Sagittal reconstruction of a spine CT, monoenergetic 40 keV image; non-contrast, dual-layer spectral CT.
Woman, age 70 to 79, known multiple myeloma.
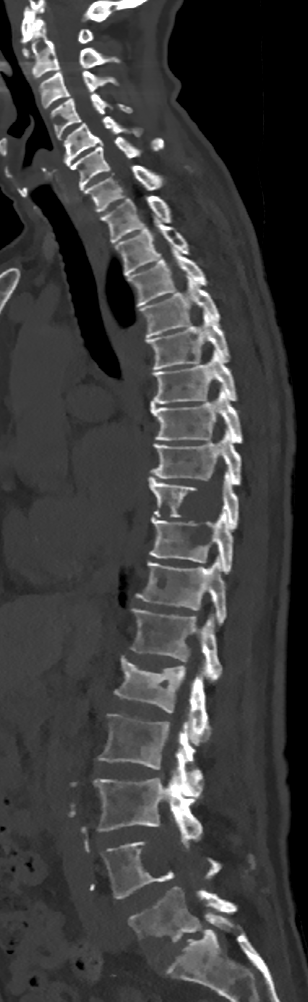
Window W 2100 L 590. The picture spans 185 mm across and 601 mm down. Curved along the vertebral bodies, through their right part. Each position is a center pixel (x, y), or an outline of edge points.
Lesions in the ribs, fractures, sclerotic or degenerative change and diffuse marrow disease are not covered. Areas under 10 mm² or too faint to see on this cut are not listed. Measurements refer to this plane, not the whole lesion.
Levels shown: C1 to L5.
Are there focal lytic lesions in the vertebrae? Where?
8 mm focal osteolytic lesion, at center (41, 45).
8 mm focal osteolytic lesion, at center (59, 119).
5 mm focal osteolytic lesion, at center (81, 166).
6 mm focal osteolytic lesion, at center (118, 213).
9 mm focal osteolytic lesion, at center (174, 236).
7 mm focal osteolytic lesion, at center (190, 355).
6 mm focal osteolytic lesion, at center (168, 386).
5 mm focal osteolytic lesion, at center (174, 458).
6 mm focal osteolytic lesion, at center (198, 468).
30 mm focal osteolytic lesion, in 2 parts (size of the first), outline (198, 487) (220, 487) (220, 506) (203, 505) (196, 507) (190, 515) (180, 514) (177, 509) (182, 503) (183, 498) (188, 492) (197, 491) and center (164, 509).
18 mm focal osteolytic lesion, at center (196, 536).
9 mm focal osteolytic lesion, at center (161, 581).
14 mm focal osteolytic lesion, at center (148, 634).
6 mm focal osteolytic lesion, at center (164, 684).
7 mm focal osteolytic lesion, at center (115, 744).
7 mm focal osteolytic lesion, at center (111, 800).
23 mm focal osteolytic lesion, at center (153, 860).
18 mm focal osteolytic lesion, at center (156, 942).
7 mm focal osteolytic lesion, at center (166, 916).